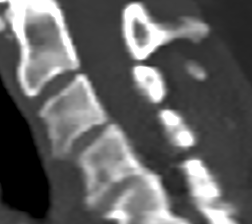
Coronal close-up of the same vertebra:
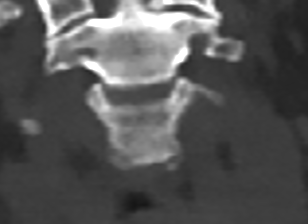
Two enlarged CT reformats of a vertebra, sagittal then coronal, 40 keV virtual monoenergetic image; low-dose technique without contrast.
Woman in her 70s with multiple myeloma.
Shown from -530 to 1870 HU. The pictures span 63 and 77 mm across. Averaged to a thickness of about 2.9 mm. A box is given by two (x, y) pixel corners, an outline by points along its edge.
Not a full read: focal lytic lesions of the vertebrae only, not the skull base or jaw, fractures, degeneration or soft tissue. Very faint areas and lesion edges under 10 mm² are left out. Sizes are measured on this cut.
Region: cervical spine.
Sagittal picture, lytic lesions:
No focal lytic lesion is marked on this image.
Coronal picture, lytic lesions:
No focal lytic lesion is marked on this image.